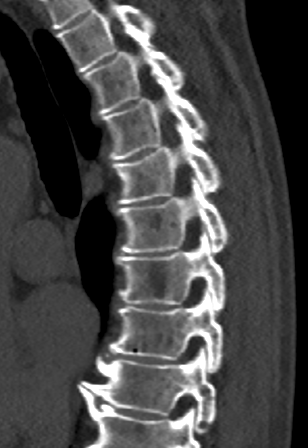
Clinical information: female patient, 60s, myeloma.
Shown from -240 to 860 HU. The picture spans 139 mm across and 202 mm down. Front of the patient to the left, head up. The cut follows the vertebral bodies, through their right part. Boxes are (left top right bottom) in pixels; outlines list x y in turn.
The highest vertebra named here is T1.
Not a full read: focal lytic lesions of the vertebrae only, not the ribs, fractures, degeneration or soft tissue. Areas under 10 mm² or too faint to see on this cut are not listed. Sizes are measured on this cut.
Sagittal reconstruction of a spine CT, conventional image; low-dose technique without contrast.
Levels shown: T1 to T10.
Spine lesions on this image:
Osteolytic lesion, 10 mm, at (101 72 122 88).
Osteolytic lesion, 7 mm, at (150 214 161 229).
Osteolytic lesion, 17 mm, outline (151 261 162 261 164 263 163 269 166 274 166 286 162 297 154 295 154 291 149 282 148 265).
Osteolytic lesion, 6 mm, at (154 334 161 346).
Osteolytic lesion, 5 mm, at (166 337 172 346).